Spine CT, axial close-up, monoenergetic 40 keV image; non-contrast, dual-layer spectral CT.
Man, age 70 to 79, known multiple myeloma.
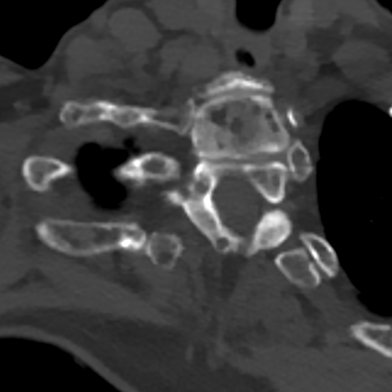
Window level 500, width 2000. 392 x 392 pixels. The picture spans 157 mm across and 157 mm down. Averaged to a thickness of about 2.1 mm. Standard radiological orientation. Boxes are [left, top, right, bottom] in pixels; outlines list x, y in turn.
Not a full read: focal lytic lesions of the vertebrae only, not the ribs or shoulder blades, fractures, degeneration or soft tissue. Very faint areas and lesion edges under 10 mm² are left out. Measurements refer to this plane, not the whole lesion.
Region: cervical and thoracic spine.
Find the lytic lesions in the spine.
14 by 8 mm focal lytic lesion, outline [222, 108, 227, 109, 225, 111, 225, 120, 228, 124, 234, 118, 240, 119, 242, 126, 238, 134, 235, 134, 227, 124, 222, 126, 212, 121, 212, 111]. 9 by 3 mm focal lytic lesion, at [265, 111, 279, 131]. 7 by 5 mm focal lytic lesion, at [253, 171, 267, 183].
In all, three focal lytic lesions on this image. Largest: 14 by 8 mm.